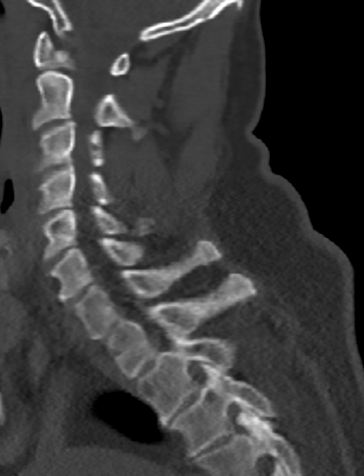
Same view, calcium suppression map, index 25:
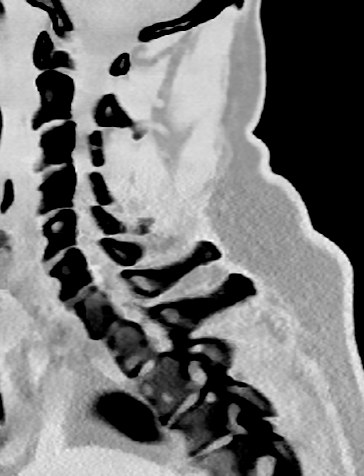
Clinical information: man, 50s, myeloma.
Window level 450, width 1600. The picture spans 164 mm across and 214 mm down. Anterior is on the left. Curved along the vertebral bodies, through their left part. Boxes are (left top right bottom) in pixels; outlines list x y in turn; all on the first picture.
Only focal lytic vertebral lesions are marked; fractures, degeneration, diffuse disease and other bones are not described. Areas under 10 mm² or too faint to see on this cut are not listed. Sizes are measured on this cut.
First image: sagittal reconstruction of a spine CT, conventional reconstruction; unenhanced low-dose dual-energy scan.
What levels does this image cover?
Vertebrae in view: C1 to T4.
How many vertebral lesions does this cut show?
Three focal lytic lesions.
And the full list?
Focal lytic lesion, 5 by 3 mm, at (52 222 62 229).
Focal lytic lesion, 6 by 4 mm, at (144 383 152 395).
Focal lytic lesion, 5 by 4 mm, at (205 392 214 402).